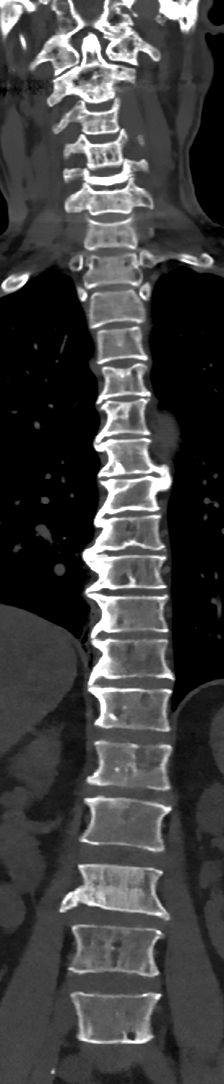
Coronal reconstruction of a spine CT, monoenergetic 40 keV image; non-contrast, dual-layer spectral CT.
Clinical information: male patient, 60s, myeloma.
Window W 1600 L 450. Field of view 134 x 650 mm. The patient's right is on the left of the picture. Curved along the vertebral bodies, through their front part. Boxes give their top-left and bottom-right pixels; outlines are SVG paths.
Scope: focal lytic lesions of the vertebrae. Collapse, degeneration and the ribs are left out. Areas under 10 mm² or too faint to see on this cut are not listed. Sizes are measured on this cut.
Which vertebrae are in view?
Vertebrae in view: C1 to L5.
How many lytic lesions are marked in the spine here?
Ten focal osteolytic lesions.
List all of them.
10 x 6 mm focal osteolytic lesion, at x1=80 y1=70 x2=93 y2=80.
4 x 3 mm focal osteolytic lesion, at x1=97 y1=77 x2=101 y2=83.
5 x 3 mm focal osteolytic lesion, at x1=107 y1=152 x2=111 y2=159.
5 x 3 mm focal osteolytic lesion, at x1=93 y1=259 x2=98 y2=266.
8 x 5 mm focal osteolytic lesion, at x1=130 y1=413 x2=137 y2=426.
7 x 5 mm focal osteolytic lesion, at x1=126 y1=522 x2=136 y2=531.
7 x 6 mm focal osteolytic lesion, in 2 parts (size of the first), x1=120 y1=573 x2=129 y2=584 and x1=132 y1=564 x2=139 y2=581.
5 x 3 mm focal osteolytic lesion, at x1=114 y1=710 x2=121 y2=715.
10 x 5 mm focal osteolytic lesion, at x1=141 y1=876 x2=149 y2=892.
6 x 5 mm focal osteolytic lesion, in 2 parts (size of the first), x1=112 y1=940 x2=121 y2=948 and x1=111 y1=950 x2=118 y2=960.